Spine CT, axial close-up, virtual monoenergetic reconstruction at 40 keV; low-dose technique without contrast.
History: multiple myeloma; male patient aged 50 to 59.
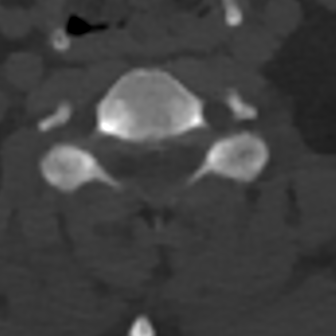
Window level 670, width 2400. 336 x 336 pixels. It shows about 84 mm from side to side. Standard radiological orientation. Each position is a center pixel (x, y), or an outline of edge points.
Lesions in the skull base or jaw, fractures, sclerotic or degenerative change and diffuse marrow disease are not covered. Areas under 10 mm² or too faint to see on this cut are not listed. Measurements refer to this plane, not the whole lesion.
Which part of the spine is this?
The slice lies in the cervical spine.
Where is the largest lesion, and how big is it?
No focal lytic lesion is marked on this image.